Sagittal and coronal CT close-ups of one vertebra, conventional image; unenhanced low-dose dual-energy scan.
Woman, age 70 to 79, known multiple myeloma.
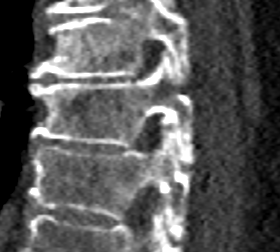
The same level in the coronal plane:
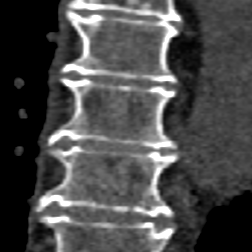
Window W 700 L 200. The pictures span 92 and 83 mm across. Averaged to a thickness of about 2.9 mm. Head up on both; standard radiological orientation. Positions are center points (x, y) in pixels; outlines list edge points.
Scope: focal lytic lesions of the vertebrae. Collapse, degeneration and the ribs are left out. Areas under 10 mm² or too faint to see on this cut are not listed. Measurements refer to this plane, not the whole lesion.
The pictures show the thoracic spine.
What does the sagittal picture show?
9 by 6 mm focal lytic lesion, at center (78, 105).
16 by 5 mm focal lytic lesion, at center (70, 240).
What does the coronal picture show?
8 by 6 mm focal lytic lesion, at center (93, 102).
7 by 4 mm focal lytic lesion, at center (136, 171).
9 by 6 mm focal lytic lesion, at center (82, 239).
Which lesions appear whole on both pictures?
The lesion at center (78, 105) (sagittal) is the one at center (93, 102) (coronal): 7 mm front to back, 6 mm side to side, 8 mm tall.
The lesion at center (70, 240) (sagittal) is the one at center (82, 239) (coronal): 15 mm front to back, 9 mm side to side, 6 mm tall.